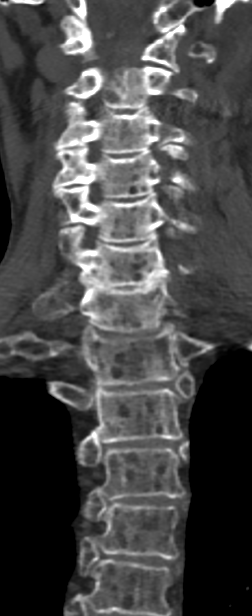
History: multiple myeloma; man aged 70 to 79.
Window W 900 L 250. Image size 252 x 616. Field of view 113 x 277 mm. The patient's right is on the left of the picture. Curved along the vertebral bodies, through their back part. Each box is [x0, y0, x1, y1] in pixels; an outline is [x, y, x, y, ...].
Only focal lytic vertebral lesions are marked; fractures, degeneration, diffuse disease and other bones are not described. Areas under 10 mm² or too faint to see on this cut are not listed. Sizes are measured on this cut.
Coronal reconstruction of a spine CT, conventional image; unenhanced low-dose dual-energy scan.
Vertebrae in view: C1 to T5.
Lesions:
Focal osteolytic lesion, 0.6 x 0.4 cm, at [193, 44, 204, 53]. Focal osteolytic lesion, 0.6 x 0.5 cm, seen as 2 separate areas, of which the first was measured, [115, 352, 125, 365] and [110, 367, 122, 377]. 1.4 x 0.6 cm focal osteolytic lesion, at [154, 337, 169, 368]. Focal osteolytic lesion, 0.7 x 0.5 cm, at [117, 405, 129, 417]. Focal osteolytic lesion, 0.8 x 0.4 cm, at [146, 399, 155, 415]. Focal osteolytic lesion, 0.6 x 0.4 cm, at [109, 460, 117, 473]. 0.8 x 0.4 cm focal osteolytic lesion, at [123, 454, 139, 463]. 0.5 x 0.4 cm focal osteolytic lesion, at [126, 471, 135, 481]. 0.6 x 0.4 cm focal osteolytic lesion, at [156, 463, 166, 473]. Focal osteolytic lesion, 0.9 x 0.4 cm, at [115, 528, 126, 546]. Focal osteolytic lesion, 0.8 x 0.6 cm, at [143, 518, 157, 530]. Focal osteolytic lesion, 0.6 x 0.5 cm, at [123, 595, 133, 608].
In all, twelve focal osteolytic lesions on this image. The largest measures 1.4 x 0.6 cm.